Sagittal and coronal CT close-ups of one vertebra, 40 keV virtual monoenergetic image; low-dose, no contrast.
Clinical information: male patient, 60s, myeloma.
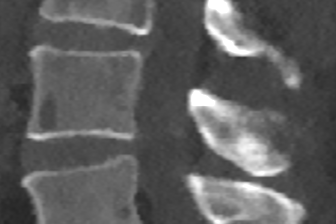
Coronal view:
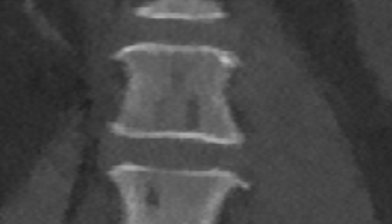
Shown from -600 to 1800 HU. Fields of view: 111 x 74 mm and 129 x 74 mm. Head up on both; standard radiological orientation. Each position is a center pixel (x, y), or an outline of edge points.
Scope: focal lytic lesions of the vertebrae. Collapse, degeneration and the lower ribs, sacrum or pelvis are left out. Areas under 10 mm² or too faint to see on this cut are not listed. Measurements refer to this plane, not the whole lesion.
Region: lumbar spine.
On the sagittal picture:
12 mm focal lytic lesion, at center (47, 112).
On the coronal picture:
- 12 mm focal lytic lesion, at center (192, 110).
- 8 mm focal lytic lesion, at center (151, 193).
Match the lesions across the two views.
Sagittal center (47, 112) matches coronal center (192, 110); AP 6 mm, transverse 4 mm, craniocaudal 12 mm.